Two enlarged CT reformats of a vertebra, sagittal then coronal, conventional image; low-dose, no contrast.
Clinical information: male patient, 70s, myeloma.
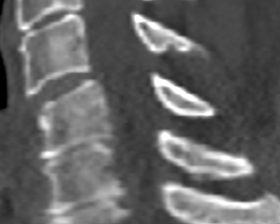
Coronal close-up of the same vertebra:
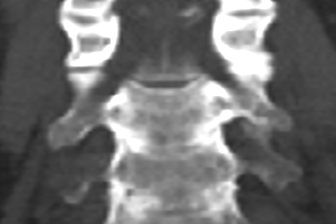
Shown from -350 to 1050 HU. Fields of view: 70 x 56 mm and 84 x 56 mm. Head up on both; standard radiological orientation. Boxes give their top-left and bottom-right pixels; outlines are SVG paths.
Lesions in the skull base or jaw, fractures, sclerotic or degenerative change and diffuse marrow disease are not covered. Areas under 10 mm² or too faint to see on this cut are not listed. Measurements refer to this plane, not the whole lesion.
The pictures show the cervical spine.
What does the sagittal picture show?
No lytic lesion is recorded on this cut.
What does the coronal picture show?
No lytic lesion is recorded on this cut.